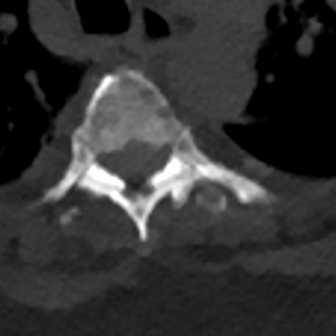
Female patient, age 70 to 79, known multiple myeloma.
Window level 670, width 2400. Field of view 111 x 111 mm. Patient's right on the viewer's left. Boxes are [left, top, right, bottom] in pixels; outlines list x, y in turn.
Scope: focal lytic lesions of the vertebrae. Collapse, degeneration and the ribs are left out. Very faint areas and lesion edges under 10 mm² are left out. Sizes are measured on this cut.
Spine CT, axial close-up, monoenergetic 40 keV image; low-dose technique without contrast.
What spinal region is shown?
Thoracic spine.
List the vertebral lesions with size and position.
0.6 x 0.5 cm lytic lesion, at [140, 88, 154, 104].